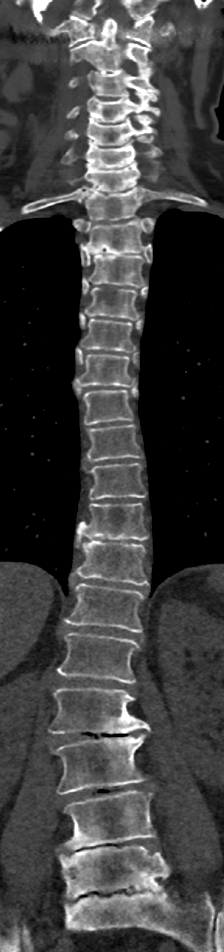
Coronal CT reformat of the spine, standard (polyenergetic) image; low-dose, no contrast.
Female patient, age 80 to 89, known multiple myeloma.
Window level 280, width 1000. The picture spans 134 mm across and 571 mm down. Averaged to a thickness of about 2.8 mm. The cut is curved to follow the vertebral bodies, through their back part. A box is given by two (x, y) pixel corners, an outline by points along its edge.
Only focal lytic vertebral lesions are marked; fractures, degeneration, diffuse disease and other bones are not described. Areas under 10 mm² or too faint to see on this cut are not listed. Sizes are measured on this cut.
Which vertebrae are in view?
Levels shown: C1 to L5.
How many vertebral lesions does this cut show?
Four lytic lesions.
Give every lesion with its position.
- 8 by 5 mm lytic lesion, at (103, 108)-(115, 115).
- 9 by 6 mm lytic lesion, at (103, 131)-(117, 141).
- 14 by 12 mm lytic lesion, at (97, 284)-(117, 305); attenuation near 60 HU.
- 12 by 10 mm lytic lesion, in 2 parts (size of the first), (109, 507)-(126, 524) and (132, 513)-(139, 523); attenuation near 40 HU.